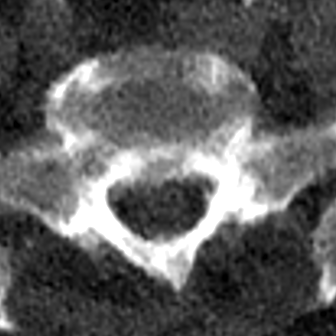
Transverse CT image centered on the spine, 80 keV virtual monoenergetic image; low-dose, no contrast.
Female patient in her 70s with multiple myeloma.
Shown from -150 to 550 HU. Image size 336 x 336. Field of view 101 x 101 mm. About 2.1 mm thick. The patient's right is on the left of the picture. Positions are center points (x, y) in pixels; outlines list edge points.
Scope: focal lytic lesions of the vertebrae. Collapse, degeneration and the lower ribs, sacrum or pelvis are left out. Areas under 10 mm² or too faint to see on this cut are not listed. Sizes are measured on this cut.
The slice lies in the lumbar spine.
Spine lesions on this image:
No lytic lesion is recorded on this cut.